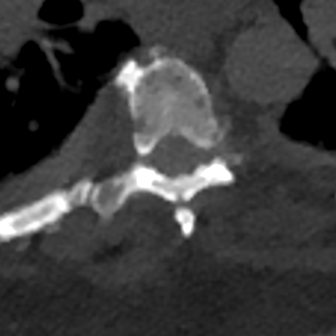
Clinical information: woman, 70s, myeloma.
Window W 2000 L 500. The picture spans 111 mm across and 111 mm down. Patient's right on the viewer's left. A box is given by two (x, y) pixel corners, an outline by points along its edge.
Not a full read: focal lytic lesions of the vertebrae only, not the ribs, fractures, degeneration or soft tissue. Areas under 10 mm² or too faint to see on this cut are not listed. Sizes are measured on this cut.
Transverse CT image centered on the spine, monoenergetic 40 keV image; low-dose technique without contrast.
Thoracic spine.
Lesions:
Focal osteolytic lesion, 6 x 4 mm, at (131, 118)-(145, 132).
In all, one focal osteolytic lesion on this image.